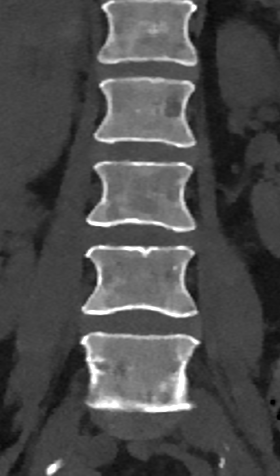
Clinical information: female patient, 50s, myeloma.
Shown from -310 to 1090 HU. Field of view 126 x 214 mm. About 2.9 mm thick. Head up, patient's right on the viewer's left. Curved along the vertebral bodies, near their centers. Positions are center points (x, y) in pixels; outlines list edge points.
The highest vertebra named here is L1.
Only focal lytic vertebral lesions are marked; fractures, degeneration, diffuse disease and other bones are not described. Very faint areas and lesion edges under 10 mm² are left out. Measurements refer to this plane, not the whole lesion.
Coronal CT reformat of the spine, virtual monoenergetic reconstruction at 40 keV; unenhanced low-dose dual-energy scan.
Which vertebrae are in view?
The image shows L1 to L5.
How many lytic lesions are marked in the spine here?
Two osteolytic lesions.
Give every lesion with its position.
10 mm osteolytic lesion, at center (173, 106).
5 mm osteolytic lesion, at center (119, 369).